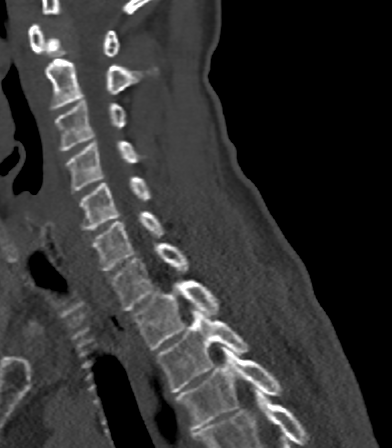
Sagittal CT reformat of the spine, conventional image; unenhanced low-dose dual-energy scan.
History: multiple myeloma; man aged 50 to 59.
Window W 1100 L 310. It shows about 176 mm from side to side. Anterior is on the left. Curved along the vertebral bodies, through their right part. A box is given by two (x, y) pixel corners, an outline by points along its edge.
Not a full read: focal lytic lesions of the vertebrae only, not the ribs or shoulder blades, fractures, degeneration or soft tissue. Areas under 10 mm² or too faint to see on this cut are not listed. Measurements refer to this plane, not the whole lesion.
Vertebrae in view: C1 to T4.
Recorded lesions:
Osteolytic lesion, 0.5 x 0.3 cm, at (63, 115)-(72, 123).
Summary: one osteolytic lesion.